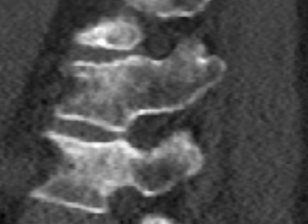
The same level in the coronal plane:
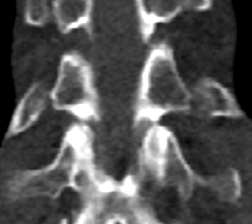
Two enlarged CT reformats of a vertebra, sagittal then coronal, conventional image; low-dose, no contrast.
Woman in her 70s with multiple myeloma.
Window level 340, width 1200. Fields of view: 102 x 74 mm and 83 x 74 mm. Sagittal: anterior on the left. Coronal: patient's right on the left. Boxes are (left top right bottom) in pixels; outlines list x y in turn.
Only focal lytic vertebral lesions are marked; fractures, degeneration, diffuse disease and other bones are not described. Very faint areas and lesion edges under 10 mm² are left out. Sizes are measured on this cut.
Region: thoracic and lumbar spine.
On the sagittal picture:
Lytic lesion, 18 x 8 mm, outline (167 78 172 82 188 84 197 81 198 85 192 92 176 102 163 100 157 105 150 105 148 89 157 81 164 86).
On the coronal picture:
11 x 8 mm lytic lesion, outline (165 74 169 74 183 92 181 102 162 102 157 98 154 92 156 79). Lytic lesion, 10 x 4 mm, at (36 172 65 189).
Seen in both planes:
The lesion at (148 78 198 105) (sagittal) is the one at (154 74 183 103) (coronal): 17 mm front to back, 10 mm side to side, 10 mm tall.